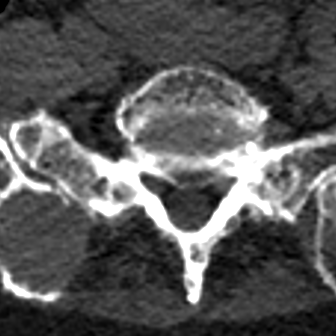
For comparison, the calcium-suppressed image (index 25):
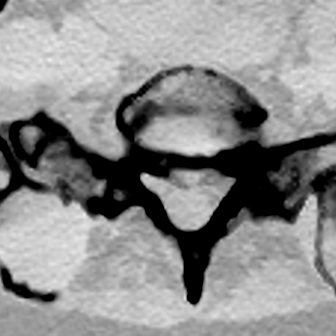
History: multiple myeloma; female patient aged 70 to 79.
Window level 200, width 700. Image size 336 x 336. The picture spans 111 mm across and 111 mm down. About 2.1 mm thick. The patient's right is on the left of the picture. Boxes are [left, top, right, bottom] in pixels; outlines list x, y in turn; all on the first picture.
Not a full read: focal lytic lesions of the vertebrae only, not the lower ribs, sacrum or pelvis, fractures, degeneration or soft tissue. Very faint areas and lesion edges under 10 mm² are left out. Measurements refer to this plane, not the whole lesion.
Top picture: transverse CT image centered on the spine, conventional image; low-dose technique without contrast.
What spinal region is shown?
The slice lies in the lumbar spine.
Vertebra: [116, 67, 266, 217].
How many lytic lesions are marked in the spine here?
One focal osteolytic lesion.
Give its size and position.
Focal osteolytic lesion, 14 x 7 mm, outline [180, 73, 184, 73, 190, 81, 198, 76, 204, 78, 192, 95, 190, 95, 190, 89, 182, 81, 177, 84, 177, 89, 173, 93, 164, 92, 164, 82, 169, 77].